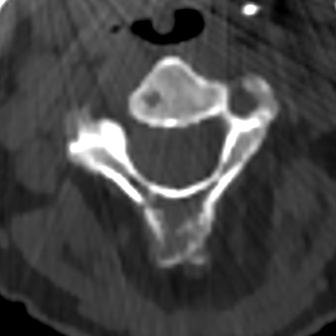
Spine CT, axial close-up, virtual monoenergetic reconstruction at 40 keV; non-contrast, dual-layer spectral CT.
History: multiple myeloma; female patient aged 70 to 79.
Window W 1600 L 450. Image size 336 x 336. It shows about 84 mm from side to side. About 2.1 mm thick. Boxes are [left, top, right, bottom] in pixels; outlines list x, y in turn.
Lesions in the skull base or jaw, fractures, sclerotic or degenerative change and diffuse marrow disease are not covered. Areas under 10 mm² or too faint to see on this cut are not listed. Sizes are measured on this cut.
The slice passes through C2.
The vertebra's cross-section is at [67, 57, 277, 267].
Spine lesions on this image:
- Osteolytic lesion, 18 mm, outline [212, 183, 214, 186, 203, 198, 202, 206, 192, 216, 183, 214, 174, 227, 168, 225, 161, 208, 151, 208, 145, 203, 145, 192, 153, 200, 159, 195, 173, 201, 189, 197].